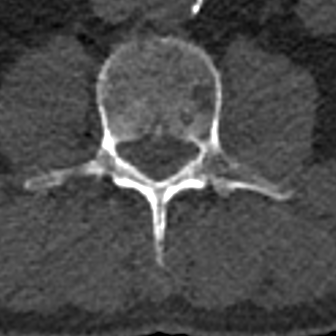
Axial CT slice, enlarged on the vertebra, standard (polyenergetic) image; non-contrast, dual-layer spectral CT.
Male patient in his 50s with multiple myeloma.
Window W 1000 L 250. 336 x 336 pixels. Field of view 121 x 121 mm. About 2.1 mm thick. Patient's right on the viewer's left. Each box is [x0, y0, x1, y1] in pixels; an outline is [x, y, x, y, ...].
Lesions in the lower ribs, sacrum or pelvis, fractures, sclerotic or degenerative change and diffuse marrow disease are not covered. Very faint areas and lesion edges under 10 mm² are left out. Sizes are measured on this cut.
Region: lumbar spine.
The slice passes through L3.
L3 lies at [26, 36, 291, 263].
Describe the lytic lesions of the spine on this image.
| Finding | Size | Location |
|---|---|---|
| focal lytic lesion | 4 x 3 mm | [110, 74, 120, 83] |
| focal lytic lesion | 12 x 8 mm | in 2 parts (size of the first), [191, 83, 212, 113] and [180, 112, 193, 124] |